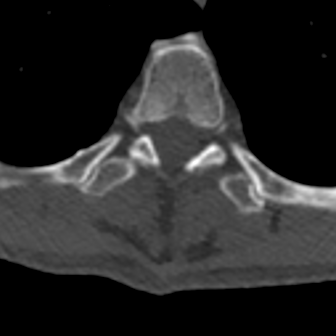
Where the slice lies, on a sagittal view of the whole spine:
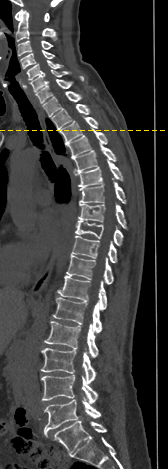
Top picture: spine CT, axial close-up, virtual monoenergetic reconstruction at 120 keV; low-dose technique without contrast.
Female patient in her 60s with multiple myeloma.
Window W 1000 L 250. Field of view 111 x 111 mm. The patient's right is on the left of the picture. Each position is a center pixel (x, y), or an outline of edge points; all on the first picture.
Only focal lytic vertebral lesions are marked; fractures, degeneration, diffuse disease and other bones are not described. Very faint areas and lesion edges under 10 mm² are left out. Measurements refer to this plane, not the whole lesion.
The slice cuts parts of T3 and T4.
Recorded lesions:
No lytic lesion was outlined on this cut.